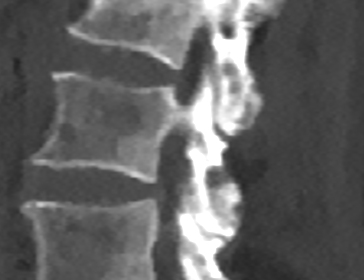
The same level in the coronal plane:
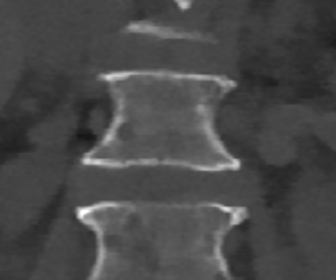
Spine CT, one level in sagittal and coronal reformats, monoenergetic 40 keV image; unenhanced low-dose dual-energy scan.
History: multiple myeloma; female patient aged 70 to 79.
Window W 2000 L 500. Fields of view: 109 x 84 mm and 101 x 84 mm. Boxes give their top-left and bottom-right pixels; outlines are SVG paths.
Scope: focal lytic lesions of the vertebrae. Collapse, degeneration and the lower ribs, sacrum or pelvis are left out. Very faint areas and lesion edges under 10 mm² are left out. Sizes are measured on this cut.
The pictures show the lumbar spine.
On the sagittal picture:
[{"label": "lytic lesion", "size": "6 by 5 mm", "location": "x1=59 y1=122 x2=74 y2=143"},
{"label": "lytic lesion", "size": "5 by 4 mm", "location": "x1=66 y1=219 x2=78 y2=231"}]
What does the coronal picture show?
[{"label": "lytic lesion", "size": "6 by 5 mm", "location": "x1=119 y1=121 x2=134 y2=141"},
{"label": "lytic lesion", "size": "6 by 5 mm", "location": "x1=104 y1=235 x2=122 y2=252"},
{"label": "lytic lesion", "size": "5 by 3 mm", "location": "x1=125 y1=215 x2=138 y2=230"},
{"label": "lytic lesion", "size": "11 by 8 mm", "location": "x1=129 y1=239 x2=157 y2=272"}]
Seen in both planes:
Sagittal x1=59 y1=122 x2=74 y2=143 matches coronal x1=119 y1=121 x2=134 y2=141; AP 5 mm, transverse 5 mm, craniocaudal 6 mm.
The lesion at x1=66 y1=219 x2=78 y2=231 (sagittal) is the one at x1=125 y1=215 x2=138 y2=230 (coronal): 4 mm front to back, 4 mm side to side, 5 mm tall.